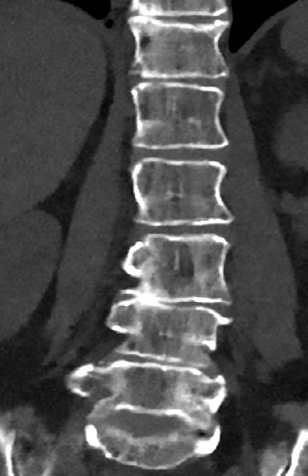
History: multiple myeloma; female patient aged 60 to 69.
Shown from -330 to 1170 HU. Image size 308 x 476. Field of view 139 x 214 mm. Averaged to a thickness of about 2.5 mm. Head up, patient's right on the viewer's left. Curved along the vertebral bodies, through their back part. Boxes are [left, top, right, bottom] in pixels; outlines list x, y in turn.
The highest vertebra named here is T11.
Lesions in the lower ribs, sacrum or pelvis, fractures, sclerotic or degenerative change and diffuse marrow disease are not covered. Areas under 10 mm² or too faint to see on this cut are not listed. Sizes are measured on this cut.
Spine CT, coronal reformat, virtual monoenergetic reconstruction at 40 keV; unenhanced low-dose dual-energy scan.
Levels shown: T11 to L5.
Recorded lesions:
Osteolytic lesion, 5 x 4 mm, at [141, 36, 149, 47]. Osteolytic lesion, 8 x 4 mm, at [141, 102, 150, 119]. 5 x 3 mm osteolytic lesion, at [144, 183, 151, 192]. Osteolytic lesion, 15 x 9 mm, in 2 parts (size of the first), [169, 257, 193, 284] and [164, 253, 175, 270]. 9 x 6 mm osteolytic lesion, at [82, 378, 99, 390].
In all, five osteolytic lesions on this image. Largest: 15 x 9 mm.